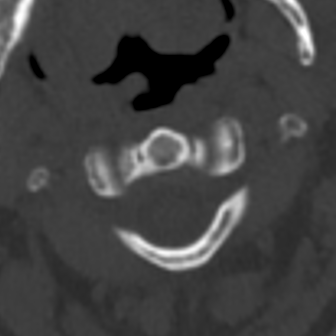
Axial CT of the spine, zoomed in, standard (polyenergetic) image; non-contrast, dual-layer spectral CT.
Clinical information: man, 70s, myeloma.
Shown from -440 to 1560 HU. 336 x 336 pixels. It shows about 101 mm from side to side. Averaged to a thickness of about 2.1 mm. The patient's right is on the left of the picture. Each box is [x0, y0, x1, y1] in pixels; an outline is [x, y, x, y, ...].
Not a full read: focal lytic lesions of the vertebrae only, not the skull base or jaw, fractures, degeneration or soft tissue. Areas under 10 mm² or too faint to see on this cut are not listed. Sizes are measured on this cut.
The slice cuts parts of C1 and C2.
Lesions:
No focal lytic lesion is marked on this image.